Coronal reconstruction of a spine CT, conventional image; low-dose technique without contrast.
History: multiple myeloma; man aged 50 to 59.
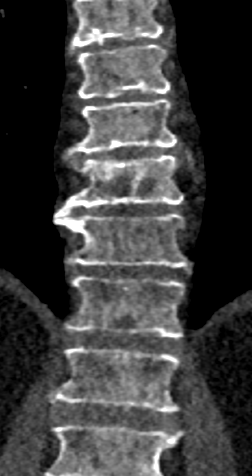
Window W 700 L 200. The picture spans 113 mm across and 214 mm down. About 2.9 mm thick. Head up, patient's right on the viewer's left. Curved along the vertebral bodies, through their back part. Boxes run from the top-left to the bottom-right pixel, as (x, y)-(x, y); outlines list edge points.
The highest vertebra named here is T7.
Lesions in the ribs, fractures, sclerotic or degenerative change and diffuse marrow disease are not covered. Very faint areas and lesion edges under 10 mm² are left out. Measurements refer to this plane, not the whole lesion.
Levels shown: T7 to L2.
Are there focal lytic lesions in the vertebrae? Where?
| Finding | Size | Location |
|---|---|---|
| lytic lesion | 5 x 3 mm | (88, 10)-(95, 19) |
| lytic lesion | 5 x 3 mm | (129, 10)-(135, 20) |
| lytic lesion | 14 x 5 mm | (146, 111)-(162, 141) |
| lytic lesion | 16 x 9 mm | in 2 parts (size of the first), (95, 177)-(130, 196) and (137, 179)-(156, 195) |
| lytic lesion | 11 x 8 mm | (92, 280)-(114, 300) |
| lytic lesion | 12 x 5 mm | (143, 361)-(167, 373) |
| lytic lesion | 4 x 3 mm | (92, 457)-(98, 466) |